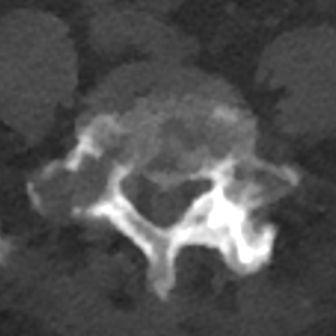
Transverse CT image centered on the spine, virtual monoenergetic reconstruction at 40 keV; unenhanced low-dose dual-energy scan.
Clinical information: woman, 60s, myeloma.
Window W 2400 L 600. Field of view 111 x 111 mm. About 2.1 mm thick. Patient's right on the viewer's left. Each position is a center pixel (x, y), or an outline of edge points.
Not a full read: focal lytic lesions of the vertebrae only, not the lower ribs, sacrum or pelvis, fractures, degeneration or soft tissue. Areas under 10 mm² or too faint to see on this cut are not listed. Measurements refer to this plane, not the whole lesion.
The slice lies in the lumbar spine.
Level: L5.
Findings:
| Label | Size on this cut | Position |
|---|---|---|
| lytic lesion | 11 mm | seen as 3 separate areas, of which the first was measured, center (54, 185), outline (117, 147) (121, 151) (116, 157) (104, 157) (107, 167) (105, 174) (94, 184) (88, 182) (82, 174) (90, 168) (90, 160) (98, 161) (105, 156) (105, 151) and center (161, 162) |